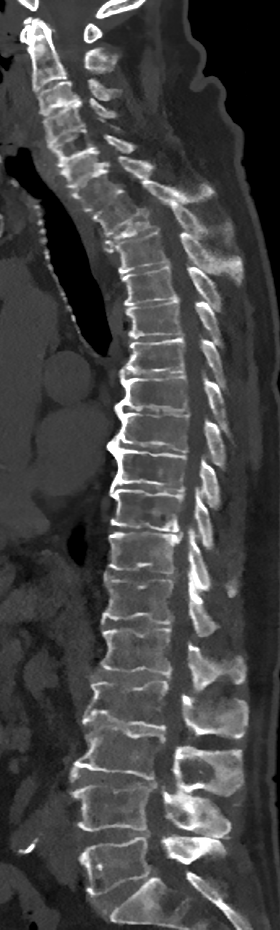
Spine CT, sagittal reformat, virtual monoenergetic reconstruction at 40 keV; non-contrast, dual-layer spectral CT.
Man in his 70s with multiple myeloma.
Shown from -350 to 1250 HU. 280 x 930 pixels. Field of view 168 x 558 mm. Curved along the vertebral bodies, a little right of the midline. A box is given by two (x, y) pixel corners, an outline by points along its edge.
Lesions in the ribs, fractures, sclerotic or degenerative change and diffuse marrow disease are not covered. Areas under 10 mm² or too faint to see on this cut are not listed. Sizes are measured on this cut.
The image shows C1 to L5.
Findings:
[{"label": "focal lytic lesion", "size": "1.1 x 0.6 cm", "location": "(37, 59)-(53, 68)"},
{"label": "focal lytic lesion", "size": "0.9 x 0.6 cm", "location": "(53, 121)-(62, 134)"},
{"label": "focal lytic lesion", "size": "1.7 x 0.9 cm", "location": "(63, 133)-(86, 155)"},
{"label": "focal lytic lesion", "size": "0.9 x 0.6 cm", "location": "seen as 2 separate areas, of which the first was measured, (141, 498)-(153, 508) and (143, 514)-(150, 519)"},
{"label": "focal lytic lesion", "size": "1.9 x 1.2 cm", "location": "(180, 761)-(209, 783)"},
{"label": "focal lytic lesion", "size": "0.6 x 0.4 cm", "location": "(96, 879)-(102, 887)"}]